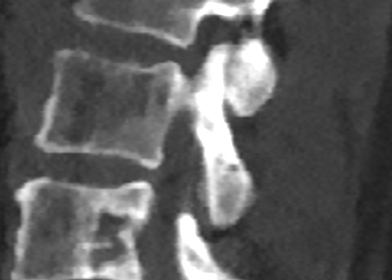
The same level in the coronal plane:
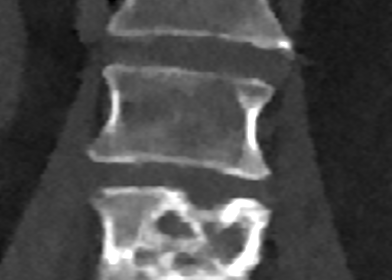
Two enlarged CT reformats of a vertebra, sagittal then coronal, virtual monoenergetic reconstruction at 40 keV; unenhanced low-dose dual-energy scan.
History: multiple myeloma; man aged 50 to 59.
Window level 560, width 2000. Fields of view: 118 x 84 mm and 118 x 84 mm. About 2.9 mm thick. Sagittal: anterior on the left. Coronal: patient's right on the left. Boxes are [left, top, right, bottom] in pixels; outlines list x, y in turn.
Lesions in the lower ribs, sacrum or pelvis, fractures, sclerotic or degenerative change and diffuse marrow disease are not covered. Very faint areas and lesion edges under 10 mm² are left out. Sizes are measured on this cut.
Lumbar spine.
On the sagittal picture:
28 mm focal lytic lesion, outline [91, 75, 104, 76, 102, 89, 105, 91, 116, 89, 122, 93, 146, 89, 147, 100, 141, 112, 136, 108, 129, 112, 92, 112, 90, 114, 95, 124, 92, 132, 88, 138, 73, 143, 67, 139, 67, 128, 76, 113, 71, 107, 83, 96, 80, 86]. Focal lytic lesion, 6 mm, at [132, 73, 151, 86]. Focal lytic lesion, 16 mm, at [91, 213, 124, 264].
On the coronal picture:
19 mm focal lytic lesion, outline [124, 72, 134, 75, 137, 79, 135, 84, 127, 88, 128, 92, 174, 96, 174, 103, 167, 109, 172, 114, 124, 115, 119, 108, 126, 94, 116, 88]. Focal lytic lesion, 14 mm, seen as 3 separate areas, of which the first was measured, [203, 222, 247, 263], [158, 212, 189, 236] and [135, 250, 153, 257]. 7 mm focal lytic lesion, at [174, 252, 197, 267].
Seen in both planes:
The lesion at [67, 75, 147, 143] (sagittal) is the one at [116, 72, 176, 115] (coronal): 24 mm front to back, 18 mm side to side, 20 mm tall.